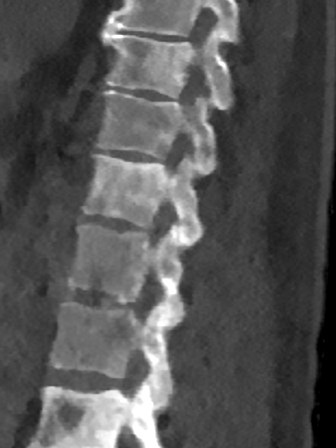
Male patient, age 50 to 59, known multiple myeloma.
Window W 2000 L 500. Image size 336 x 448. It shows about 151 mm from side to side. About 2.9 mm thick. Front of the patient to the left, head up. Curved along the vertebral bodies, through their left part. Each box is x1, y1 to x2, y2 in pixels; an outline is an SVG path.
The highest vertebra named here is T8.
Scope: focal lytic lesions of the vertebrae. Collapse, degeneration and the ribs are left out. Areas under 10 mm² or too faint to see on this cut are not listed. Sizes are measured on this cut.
Sagittal CT reformat of the spine, monoenergetic 40 keV image; non-contrast, dual-layer spectral CT.
Vertebrae in view: T8 to L2.
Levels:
T8: x1=107 y1=0 x2=239 y2=42
T9: x1=103 y1=31 x2=232 y2=109
T10: x1=97 y1=90 x2=215 y2=174
T11: x1=82 y1=154 x2=202 y2=245
T12: x1=68 y1=225 x2=184 y2=325
L1: x1=51 y1=304 x2=174 y2=409
L2: x1=29 y1=378 x2=161 y2=447
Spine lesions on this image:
9 x 5 mm focal osteolytic lesion, at x1=90 y1=270 x2=100 y2=289. Focal osteolytic lesion, partly visible, outline M65 400L71 406H75L83 412L76 425L71 429H68L59 420H56L54 433L48 436L50 445L48 447H43L40 444V439L43 436L47 425V418L56 415Z.
Total: two focal osteolytic lesions.